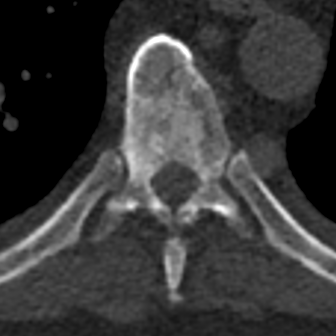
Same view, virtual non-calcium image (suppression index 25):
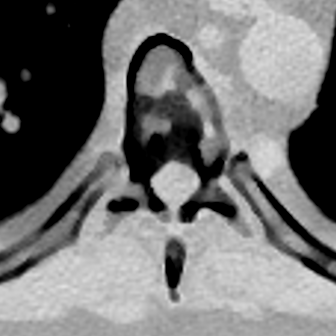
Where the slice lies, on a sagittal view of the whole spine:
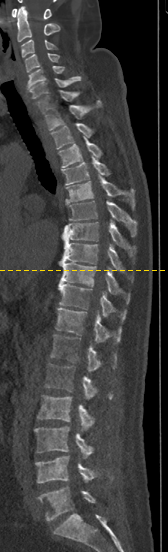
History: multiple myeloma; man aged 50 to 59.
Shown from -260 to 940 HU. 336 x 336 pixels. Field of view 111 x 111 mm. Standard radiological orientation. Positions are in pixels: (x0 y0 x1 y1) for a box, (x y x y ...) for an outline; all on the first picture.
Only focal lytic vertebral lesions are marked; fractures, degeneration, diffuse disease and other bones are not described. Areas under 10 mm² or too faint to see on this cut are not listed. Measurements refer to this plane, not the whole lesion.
Top picture: axial CT slice, enlarged on the vertebra, standard (polyenergetic) image; unenhanced low-dose dual-energy scan.
The slice cuts parts of T8 and T9.
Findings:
7 by 5 mm focal osteolytic lesion, in 2 parts (size of the first), (186 90 203 108) and (161 67 173 89).
7 by 3 mm focal osteolytic lesion, at (204 117 214 136).